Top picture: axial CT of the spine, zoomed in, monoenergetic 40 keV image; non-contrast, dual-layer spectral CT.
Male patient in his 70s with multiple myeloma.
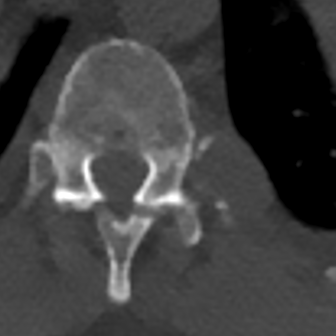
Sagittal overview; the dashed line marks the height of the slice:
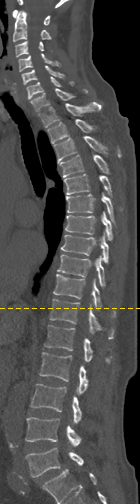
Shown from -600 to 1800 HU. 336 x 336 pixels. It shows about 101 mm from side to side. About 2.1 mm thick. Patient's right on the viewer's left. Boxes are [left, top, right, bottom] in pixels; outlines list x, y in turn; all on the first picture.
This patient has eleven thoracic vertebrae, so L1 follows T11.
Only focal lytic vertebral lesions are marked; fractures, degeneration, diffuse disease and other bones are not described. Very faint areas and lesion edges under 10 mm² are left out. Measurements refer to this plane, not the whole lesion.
The slice cuts parts of T10 and T11.
Vertebra: [49, 39, 200, 243].
Spine lesions on this image:
No lytic lesion is recorded on this cut.